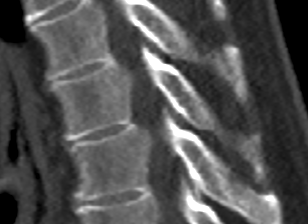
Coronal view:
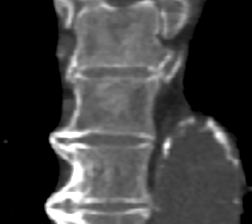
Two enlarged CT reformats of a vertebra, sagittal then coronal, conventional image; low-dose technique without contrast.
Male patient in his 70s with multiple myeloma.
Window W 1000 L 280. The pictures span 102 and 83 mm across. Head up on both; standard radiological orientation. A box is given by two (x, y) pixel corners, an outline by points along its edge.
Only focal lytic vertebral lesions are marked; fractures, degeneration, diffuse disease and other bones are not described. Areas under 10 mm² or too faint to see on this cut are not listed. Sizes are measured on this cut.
Thoracic spine.
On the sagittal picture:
| Finding | Size | Location |
|---|---|---|
| focal lytic lesion | 7 x 6 mm | (66, 35)-(85, 54) |
| focal lytic lesion | 11 x 8 mm | (73, 82)-(99, 107) |
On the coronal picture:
| Label | Size on this cut | Position |
|---|---|---|
| focal lytic lesion | 4 x 3 mm | (85, 43)-(97, 53) |
| focal lytic lesion | 10 x 6 mm | (129, 85)-(146, 111) |
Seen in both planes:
Sagittal (73, 82)-(99, 107) matches coronal (129, 85)-(146, 111); AP 9 mm, transverse 6 mm, craniocaudal 9 mm.